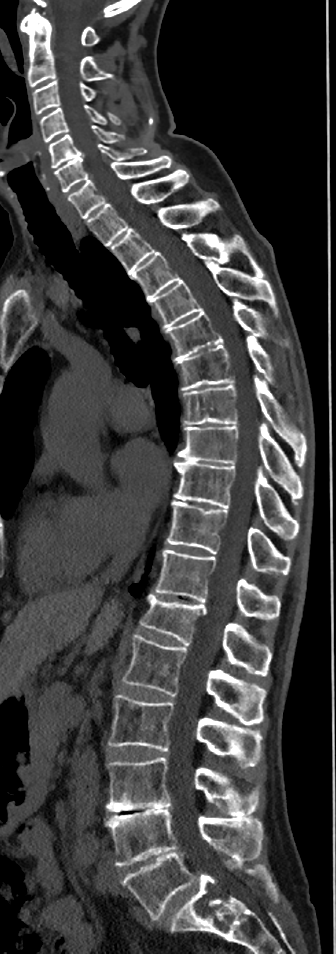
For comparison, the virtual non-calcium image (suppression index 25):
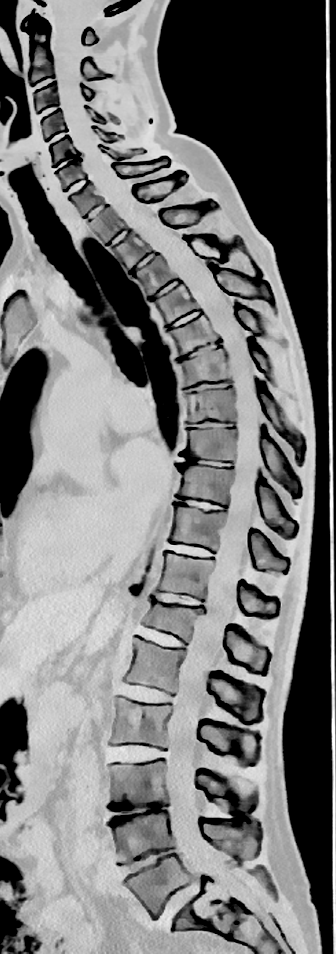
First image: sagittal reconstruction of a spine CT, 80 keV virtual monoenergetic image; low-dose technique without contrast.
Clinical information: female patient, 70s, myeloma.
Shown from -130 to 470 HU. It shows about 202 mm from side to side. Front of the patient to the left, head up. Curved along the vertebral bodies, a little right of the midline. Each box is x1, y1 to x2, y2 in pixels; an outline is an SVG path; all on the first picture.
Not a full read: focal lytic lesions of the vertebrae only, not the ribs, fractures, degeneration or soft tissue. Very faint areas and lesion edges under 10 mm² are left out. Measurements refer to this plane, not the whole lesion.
The image shows C1 to L5.
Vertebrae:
C1: x1=20 y1=9 x2=98 y2=46
C2: x1=28 y1=13 x2=112 y2=86
C3: x1=33 y1=80 x2=96 y2=112
C4: x1=40 y1=105 x2=119 y2=141
C5: x1=48 y1=126 x2=123 y2=167
C6: x1=55 y1=144 x2=146 y2=192
C7: x1=68 y1=156 x2=170 y2=218
T1: x1=87 y1=170 x2=188 y2=245
T2: x1=112 y1=199 x2=218 y2=274
T3: x1=131 y1=234 x2=262 y2=299
T4: x1=151 y1=263 x2=276 y2=326
T5: x1=167 y1=302 x2=286 y2=359
T6: x1=177 y1=335 x2=273 y2=389
T7: x1=184 y1=377 x2=306 y2=465
T8: x1=179 y1=424 x2=302 y2=499
T9: x1=175 y1=462 x2=297 y2=538
T10: x1=167 y1=502 x2=289 y2=574
T11: x1=156 y1=551 x2=280 y2=619
T12: x1=140 y1=595 x2=271 y2=675
L1: x1=123 y1=636 x2=266 y2=723
L2: x1=109 y1=696 x2=261 y2=765
L3: x1=108 y1=758 x2=258 y2=815
L4: x1=107 y1=810 x2=262 y2=864
L5: x1=123 y1=853 x2=192 y2=918
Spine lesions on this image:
7 mm focal osteolytic lesion, at x1=35 y1=54 x2=43 y2=64. 7 mm focal osteolytic lesion, at x1=117 y1=244 x2=128 y2=252. 7 mm focal osteolytic lesion, at x1=134 y1=238 x2=143 y2=245. Focal osteolytic lesion, 12 mm, at x1=147 y1=268 x2=157 y2=285. Focal osteolytic lesion, 17 mm, at x1=193 y1=243 x2=218 y2=256. Focal osteolytic lesion, 15 mm, at x1=160 y1=299 x2=172 y2=320. 11 mm focal osteolytic lesion, at x1=186 y1=340 x2=204 y2=348. Focal osteolytic lesion, 10 mm, at x1=201 y1=317 x2=209 y2=332. 13 mm focal osteolytic lesion, at x1=196 y1=358 x2=209 y2=378. Focal osteolytic lesion, 8 mm, at x1=220 y1=364 x2=225 y2=376. 16 mm focal osteolytic lesion, seen as 2 separate areas, of which the first was measured, x1=198 y1=396 x2=218 y2=416 and x1=190 y1=397 x2=194 y2=415. Focal osteolytic lesion, 14 mm, at x1=181 y1=513 x2=192 y2=535. Focal osteolytic lesion, 18 mm, outline M123 704L127 709H132L136 707L141 708V715L138 722L139 725L136 730H134L132 722L128 719V712L120 715L119 712Z. Focal osteolytic lesion, 20 mm, at x1=152 y1=764 x2=161 y2=797. 6 mm focal osteolytic lesion, at x1=131 y1=840 x2=136 y2=848.
Summary: 15 focal osteolytic lesions. The largest measures 20 mm.